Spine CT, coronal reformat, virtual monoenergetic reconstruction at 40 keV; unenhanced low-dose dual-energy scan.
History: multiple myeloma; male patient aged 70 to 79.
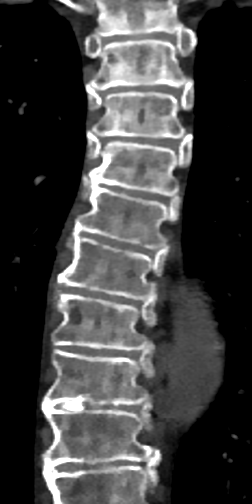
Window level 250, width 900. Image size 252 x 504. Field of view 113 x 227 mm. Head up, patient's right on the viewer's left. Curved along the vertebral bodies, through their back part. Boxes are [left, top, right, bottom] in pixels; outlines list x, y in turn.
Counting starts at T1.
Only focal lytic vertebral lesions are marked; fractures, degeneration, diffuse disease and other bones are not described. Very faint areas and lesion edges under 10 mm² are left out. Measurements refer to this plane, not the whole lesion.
Vertebrae in view: T1 to T10.
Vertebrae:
T1: [97, 0, 178, 35]
T2: [92, 40, 185, 89]
T3: [94, 92, 185, 137]
T4: [90, 142, 178, 195]
T5: [76, 187, 167, 248]
T6: [58, 238, 150, 299]
T7: [51, 296, 143, 350]
T8: [45, 351, 146, 406]
T9: [42, 405, 152, 469]
T10: [45, 466, 148, 503]
Lesions:
Focal osteolytic lesion, 0.5 x 0.2 cm, at [108, 53, 113, 63]. Focal osteolytic lesion, 0.9 x 0.7 cm, at [68, 307, 82, 324]. Focal osteolytic lesion, 0.7 x 0.6 cm, seen as 2 separate areas, of which the first was measured, [68, 422, 81, 435] and [71, 480, 82, 495].
In all, three focal osteolytic lesions on this image. The largest measures 0.9 x 0.7 cm.